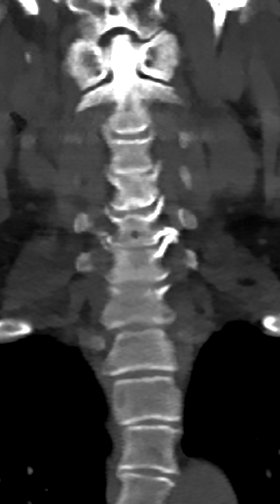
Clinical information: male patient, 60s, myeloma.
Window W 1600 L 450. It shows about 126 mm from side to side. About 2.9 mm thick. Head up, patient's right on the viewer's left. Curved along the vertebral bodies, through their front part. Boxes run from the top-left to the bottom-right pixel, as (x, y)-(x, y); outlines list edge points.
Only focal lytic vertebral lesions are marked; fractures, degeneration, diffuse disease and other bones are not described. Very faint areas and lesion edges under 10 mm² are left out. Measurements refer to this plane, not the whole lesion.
Coronal reconstruction of a spine CT, monoenergetic 40 keV image; low-dose, no contrast.
The image shows C1 to T4.
Vertebrae:
C1: (70, 32)-(176, 86)
C2: (79, 38)-(174, 133)
C3: (105, 130)-(186, 174)
C4: (108, 169)-(190, 209)
C5: (75, 201)-(195, 246)
C6: (77, 233)-(196, 283)
C7: (102, 286)-(172, 327)
T1: (103, 329)-(176, 374)
T2: (112, 376)-(180, 424)
T3: (118, 426)-(177, 472)
T4: (116, 473)-(173, 503)
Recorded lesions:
No lytic lesion was outlined on this cut.